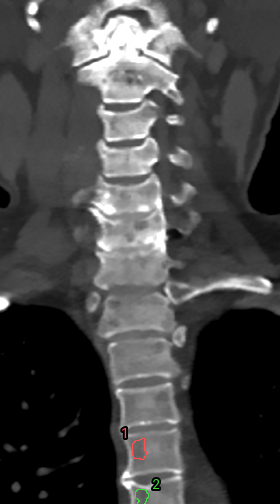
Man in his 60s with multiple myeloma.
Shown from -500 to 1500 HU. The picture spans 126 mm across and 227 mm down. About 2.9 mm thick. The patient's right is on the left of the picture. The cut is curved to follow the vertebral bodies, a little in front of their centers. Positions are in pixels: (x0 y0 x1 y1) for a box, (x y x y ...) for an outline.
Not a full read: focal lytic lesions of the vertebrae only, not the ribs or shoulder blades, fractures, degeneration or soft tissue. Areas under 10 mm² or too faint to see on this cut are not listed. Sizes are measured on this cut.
Coronal CT reformat of the spine, monoenergetic 40 keV image; non-contrast, dual-layer spectral CT.
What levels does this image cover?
Levels shown: C1 to T5.
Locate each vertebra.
C1: (68 16 182 65); C2: (79 25 182 102); C3: (97 100 182 141); C4: (96 138 191 177); C5: (73 174 195 214); C6: (75 207 199 250); C7: (94 240 181 288); T1: (97 293 175 336); T2: (107 338 178 383); T3: (116 383 180 430); T4: (123 428 182 477); T5: (123 476 184 503)
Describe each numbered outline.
1. 9 x 6 mm lytic lesion, at (133 439 145 458).
2. Partly shown lytic lesion, at (136 490 147 503).